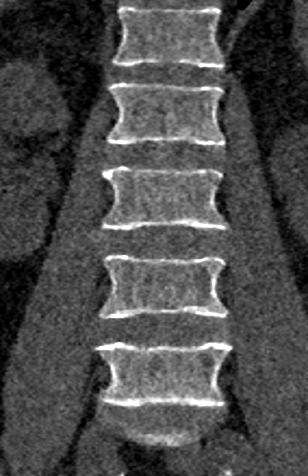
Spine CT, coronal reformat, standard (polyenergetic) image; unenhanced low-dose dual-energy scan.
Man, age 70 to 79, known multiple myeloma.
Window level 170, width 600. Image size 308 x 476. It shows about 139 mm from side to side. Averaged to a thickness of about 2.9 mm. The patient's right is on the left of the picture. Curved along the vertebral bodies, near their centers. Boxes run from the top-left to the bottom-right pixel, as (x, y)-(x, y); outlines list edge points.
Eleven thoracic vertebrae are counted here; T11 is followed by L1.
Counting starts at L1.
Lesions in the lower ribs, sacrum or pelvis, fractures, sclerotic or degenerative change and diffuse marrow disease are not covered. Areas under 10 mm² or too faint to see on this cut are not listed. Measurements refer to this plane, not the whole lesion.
The image shows L1 to L5.
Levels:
L1: (113, 7)-(222, 67)
L2: (106, 83)-(225, 145)
L3: (102, 167)-(227, 229)
L4: (100, 255)-(227, 317)
L5: (96, 344)-(231, 406)
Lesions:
Focal osteolytic lesion, 1.8 x 0.6 cm, outline (200, 267) (204, 267) (209, 274) (209, 298) (205, 300) (204, 305) (198, 305) (195, 302) (200, 295) (197, 286) (197, 276).
In all, one focal osteolytic lesion on this image.